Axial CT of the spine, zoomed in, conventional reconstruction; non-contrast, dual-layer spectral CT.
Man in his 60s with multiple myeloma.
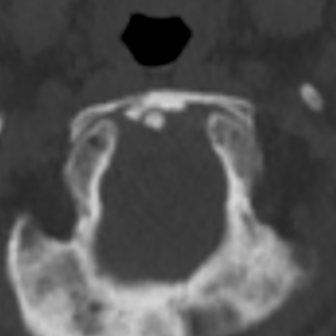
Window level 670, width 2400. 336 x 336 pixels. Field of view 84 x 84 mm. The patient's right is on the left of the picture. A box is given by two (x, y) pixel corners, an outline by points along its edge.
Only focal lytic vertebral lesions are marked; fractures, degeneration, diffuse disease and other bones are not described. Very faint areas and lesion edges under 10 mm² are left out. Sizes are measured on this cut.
This is C1.
C1 lies at (68, 88)-(254, 136).
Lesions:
No lytic lesion was outlined on this cut.